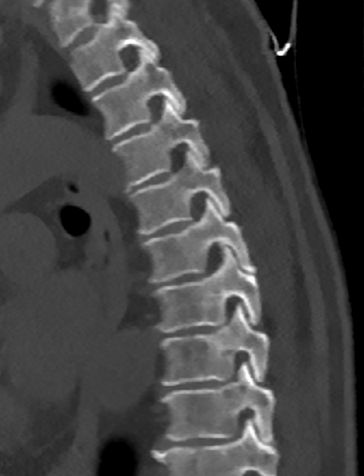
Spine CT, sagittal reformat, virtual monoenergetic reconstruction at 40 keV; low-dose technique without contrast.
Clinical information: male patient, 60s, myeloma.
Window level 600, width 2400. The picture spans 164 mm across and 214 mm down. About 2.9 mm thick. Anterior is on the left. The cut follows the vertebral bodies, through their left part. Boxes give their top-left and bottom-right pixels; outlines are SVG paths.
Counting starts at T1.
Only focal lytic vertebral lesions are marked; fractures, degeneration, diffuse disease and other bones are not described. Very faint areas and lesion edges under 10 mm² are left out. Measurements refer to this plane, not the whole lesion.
Levels shown: T1 to T10.
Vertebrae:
T1: x1=49 y1=0 x2=128 y2=45; T2: x1=70 y1=6 x2=158 y2=90; T3: x1=92 y1=51 x2=184 y2=139; T4: x1=112 y1=100 x2=208 y2=185; T5: x1=130 y1=152 x2=230 y2=234; T6: x1=144 y1=200 x2=254 y2=282; T7: x1=157 y1=248 x2=260 y2=332; T8: x1=162 y1=305 x2=269 y2=385; T9: x1=164 y1=364 x2=273 y2=441; T10: x1=153 y1=420 x2=278 y2=475
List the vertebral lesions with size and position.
Focal osteolytic lesion, 12 x 6 mm, at x1=153 y1=246 x2=178 y2=259. 6 x 4 mm focal osteolytic lesion, at x1=182 y1=346 x2=191 y2=357.
In all, two focal osteolytic lesions on this image. Largest: 12 x 6 mm.